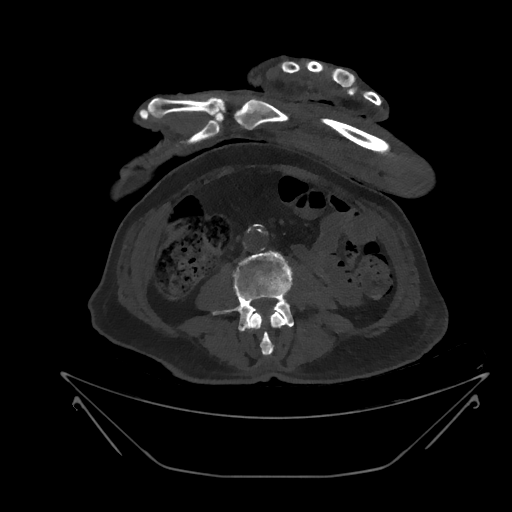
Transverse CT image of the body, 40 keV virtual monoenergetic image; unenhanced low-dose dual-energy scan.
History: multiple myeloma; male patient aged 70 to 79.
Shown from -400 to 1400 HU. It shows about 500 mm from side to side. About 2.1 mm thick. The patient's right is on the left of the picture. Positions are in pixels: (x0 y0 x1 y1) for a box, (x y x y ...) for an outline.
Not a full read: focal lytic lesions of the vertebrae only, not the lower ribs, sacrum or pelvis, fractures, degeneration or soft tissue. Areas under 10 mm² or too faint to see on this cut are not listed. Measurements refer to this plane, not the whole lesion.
Region: lumbar spine.
Vertebra: (213 251 293 330).
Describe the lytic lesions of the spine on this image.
No lytic lesion was outlined on this cut.